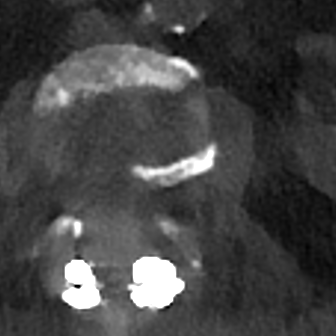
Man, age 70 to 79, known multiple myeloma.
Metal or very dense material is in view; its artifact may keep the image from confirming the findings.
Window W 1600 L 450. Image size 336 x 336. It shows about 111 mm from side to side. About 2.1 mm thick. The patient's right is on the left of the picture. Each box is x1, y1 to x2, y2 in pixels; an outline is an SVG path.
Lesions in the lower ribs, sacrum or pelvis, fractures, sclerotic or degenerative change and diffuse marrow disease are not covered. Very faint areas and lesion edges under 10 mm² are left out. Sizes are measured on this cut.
Transverse CT image centered on the spine, 40 keV virtual monoenergetic image; unenhanced low-dose dual-energy scan.
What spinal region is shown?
Region: lumbar spine.
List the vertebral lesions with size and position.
No lytic lesion was outlined on this cut.